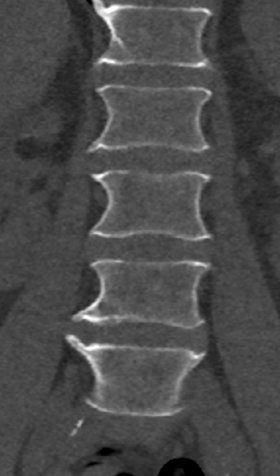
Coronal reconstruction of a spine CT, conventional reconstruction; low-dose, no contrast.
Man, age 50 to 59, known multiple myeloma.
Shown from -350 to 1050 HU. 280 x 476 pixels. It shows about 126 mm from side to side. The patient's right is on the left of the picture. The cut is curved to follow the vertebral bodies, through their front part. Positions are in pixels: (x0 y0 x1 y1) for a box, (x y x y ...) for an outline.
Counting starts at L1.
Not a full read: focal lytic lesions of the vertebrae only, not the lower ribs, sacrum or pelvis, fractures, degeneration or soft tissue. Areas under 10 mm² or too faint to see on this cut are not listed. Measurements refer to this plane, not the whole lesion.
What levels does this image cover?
The image shows L1 to L5.
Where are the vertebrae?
L1: (94 0 211 67)
L2: (89 85 211 151)
L3: (90 170 210 240)
L4: (73 258 210 327)
L5: (66 335 204 415)
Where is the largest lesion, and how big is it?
1.1 x 0.8 cm osteolytic lesion, at (121 178 139 202).